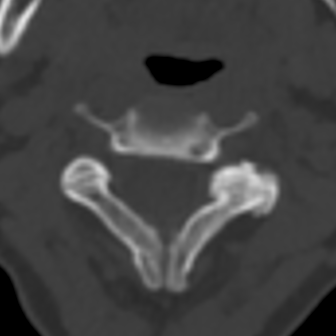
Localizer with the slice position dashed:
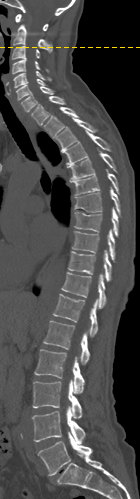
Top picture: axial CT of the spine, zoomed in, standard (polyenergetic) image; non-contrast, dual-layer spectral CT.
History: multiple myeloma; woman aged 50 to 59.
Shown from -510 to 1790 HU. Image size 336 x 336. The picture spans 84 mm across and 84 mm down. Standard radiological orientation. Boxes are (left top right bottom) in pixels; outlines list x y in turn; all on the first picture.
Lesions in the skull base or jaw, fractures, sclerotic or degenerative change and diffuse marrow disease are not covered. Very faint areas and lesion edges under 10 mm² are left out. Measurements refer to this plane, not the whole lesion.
Levels in the slice: C2 and C3.
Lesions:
No focal lytic lesion is marked on this image.